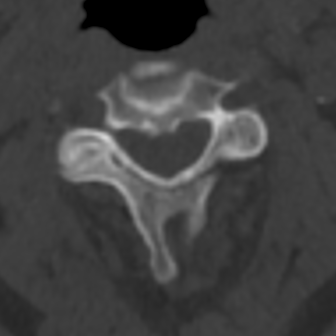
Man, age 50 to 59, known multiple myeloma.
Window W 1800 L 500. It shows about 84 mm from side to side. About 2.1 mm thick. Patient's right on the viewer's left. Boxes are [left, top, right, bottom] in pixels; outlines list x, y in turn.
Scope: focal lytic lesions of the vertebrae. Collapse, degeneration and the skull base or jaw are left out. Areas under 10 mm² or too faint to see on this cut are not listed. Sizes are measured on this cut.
Transverse CT image centered on the spine, standard (polyenergetic) image; non-contrast, dual-layer spectral CT.
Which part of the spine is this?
The slice lies in the cervical spine.
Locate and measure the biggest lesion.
No lytic lesion was outlined on this cut.